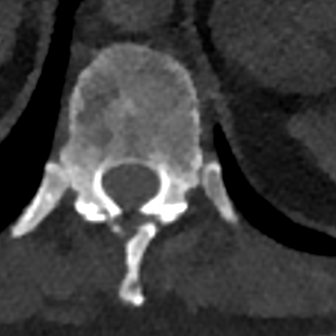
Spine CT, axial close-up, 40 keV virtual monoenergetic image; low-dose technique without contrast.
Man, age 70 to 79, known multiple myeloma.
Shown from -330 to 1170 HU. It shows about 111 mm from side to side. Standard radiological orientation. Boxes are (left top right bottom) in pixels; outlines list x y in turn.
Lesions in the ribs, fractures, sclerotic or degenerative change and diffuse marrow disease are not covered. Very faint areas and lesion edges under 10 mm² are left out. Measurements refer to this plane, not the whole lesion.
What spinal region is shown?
The slice lies in the thoracic spine.
The slice cuts parts of T10 and T11.
T11 lies at (60 46 201 219).
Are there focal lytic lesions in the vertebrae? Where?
No lytic lesion is recorded on this cut.